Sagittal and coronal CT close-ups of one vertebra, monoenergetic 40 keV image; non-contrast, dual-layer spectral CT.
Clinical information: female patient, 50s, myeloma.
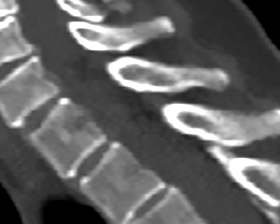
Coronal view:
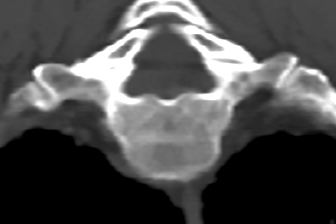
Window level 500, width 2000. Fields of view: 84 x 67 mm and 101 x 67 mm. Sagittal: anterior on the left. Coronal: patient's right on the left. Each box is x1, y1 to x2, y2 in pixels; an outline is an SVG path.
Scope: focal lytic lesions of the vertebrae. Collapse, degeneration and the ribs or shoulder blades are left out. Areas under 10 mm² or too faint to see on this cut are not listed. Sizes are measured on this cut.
Cervical and thoracic spine.
Centered on T1. Neighbors in view: C6, C7, T2 and T3.
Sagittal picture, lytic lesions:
No lytic lesion was outlined on this cut.
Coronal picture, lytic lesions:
No focal lytic lesion is marked on this image.